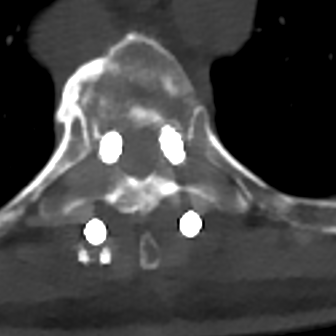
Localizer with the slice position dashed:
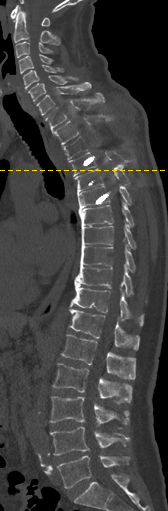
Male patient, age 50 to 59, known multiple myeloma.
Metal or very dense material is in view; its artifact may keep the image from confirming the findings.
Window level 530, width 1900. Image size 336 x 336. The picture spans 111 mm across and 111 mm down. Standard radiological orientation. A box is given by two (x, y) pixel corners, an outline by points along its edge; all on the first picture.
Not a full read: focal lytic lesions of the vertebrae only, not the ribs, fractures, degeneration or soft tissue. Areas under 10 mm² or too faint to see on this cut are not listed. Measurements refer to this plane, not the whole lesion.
Top picture: spine CT, axial close-up, 40 keV virtual monoenergetic image; low-dose, no contrast.
The slice cuts parts of T4 and T5.
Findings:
No lytic lesion was outlined on this cut.